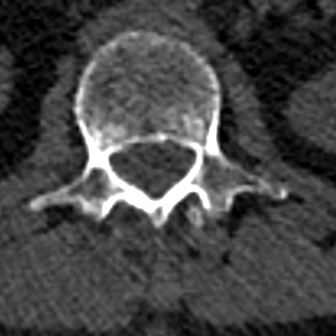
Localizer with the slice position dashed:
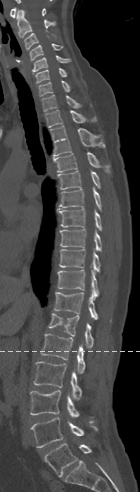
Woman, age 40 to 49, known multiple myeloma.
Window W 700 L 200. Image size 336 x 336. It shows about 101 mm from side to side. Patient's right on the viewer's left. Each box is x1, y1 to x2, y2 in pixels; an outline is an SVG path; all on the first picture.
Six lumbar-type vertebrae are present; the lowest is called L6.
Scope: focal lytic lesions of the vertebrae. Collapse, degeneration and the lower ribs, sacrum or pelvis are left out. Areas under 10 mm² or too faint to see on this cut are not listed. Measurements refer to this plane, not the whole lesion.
First image: spine CT, axial close-up, standard (polyenergetic) image; low-dose, no contrast.
This is L2.
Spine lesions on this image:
- 7 mm osteolytic lesion, at x1=96 y1=78 x2=116 y2=96.
- 4 mm osteolytic lesion, at x1=142 y1=120 x2=153 y2=132.